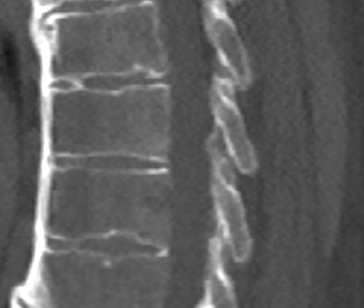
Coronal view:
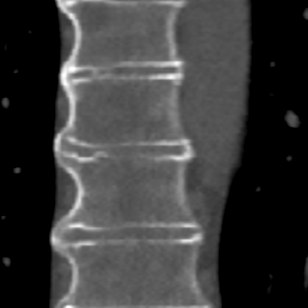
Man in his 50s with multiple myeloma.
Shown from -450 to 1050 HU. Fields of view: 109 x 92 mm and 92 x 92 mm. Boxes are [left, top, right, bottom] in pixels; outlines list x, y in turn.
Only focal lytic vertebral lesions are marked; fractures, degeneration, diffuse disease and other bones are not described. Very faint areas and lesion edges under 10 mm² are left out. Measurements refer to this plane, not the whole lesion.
Sagittal and coronal CT close-ups of one vertebra, standard (polyenergetic) image; non-contrast, dual-layer spectral CT.
The pictures show the thoracic spine.
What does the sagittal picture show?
| Label | Size on this cut | Position |
|---|---|---|
| lytic lesion | 12 by 10 mm | [59, 41, 93, 73] |
| lytic lesion | 20 by 14 mm | [53, 93, 99, 152] |
| lytic lesion | 21 by 12 mm | [50, 169, 90, 236] |
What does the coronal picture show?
| Label | Size on this cut | Position |
|---|---|---|
| lytic lesion | 15 by 8 mm | in 2 parts (size of the first), [90, 34, 136, 63] and [81, 3, 110, 32] |
| lytic lesion | 25 by 17 mm | outline [127, 81, 137, 81, 148, 87, 150, 96, 145, 119, 153, 122, 153, 132, 147, 137, 146, 129, 140, 127, 109, 140, 99, 140, 81, 132, 78, 103, 87, 95, 87, 89, 107, 83, 121, 85] |
| lytic lesion | 19 by 10 mm | [111, 160, 145, 220] |
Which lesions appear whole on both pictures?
The lesion at [53, 93, 99, 152] (sagittal) is the one at [78, 81, 154, 140] (coronal): 14 mm front to back, 23 mm side to side, 18 mm tall.
The lesion at [50, 169, 90, 236] (sagittal) is the one at [111, 160, 145, 220] (coronal): 12 mm front to back, 10 mm side to side, 20 mm tall.